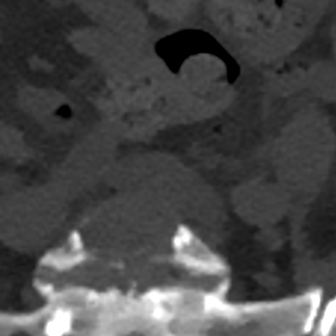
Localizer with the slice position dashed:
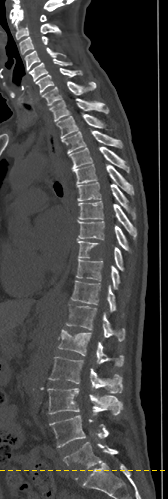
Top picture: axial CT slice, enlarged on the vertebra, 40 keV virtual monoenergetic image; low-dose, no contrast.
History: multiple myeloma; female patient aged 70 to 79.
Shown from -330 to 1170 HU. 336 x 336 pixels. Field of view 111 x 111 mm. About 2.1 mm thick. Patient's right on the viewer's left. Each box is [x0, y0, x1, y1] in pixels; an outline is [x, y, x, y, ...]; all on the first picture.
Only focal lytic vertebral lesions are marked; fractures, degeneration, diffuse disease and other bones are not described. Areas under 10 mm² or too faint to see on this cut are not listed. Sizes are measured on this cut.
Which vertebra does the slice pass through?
This is L5.
Vertebra: [43, 204, 227, 271].
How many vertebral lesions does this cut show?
One lytic lesion.
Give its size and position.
Lytic lesion, 20 x 13 mm, at [92, 204, 149, 247].